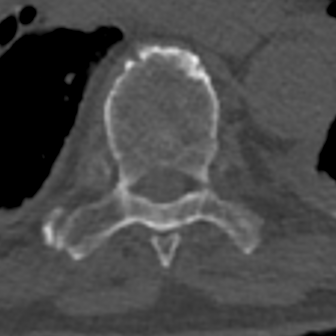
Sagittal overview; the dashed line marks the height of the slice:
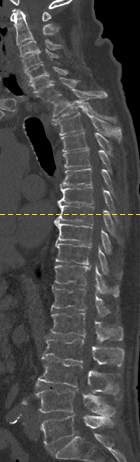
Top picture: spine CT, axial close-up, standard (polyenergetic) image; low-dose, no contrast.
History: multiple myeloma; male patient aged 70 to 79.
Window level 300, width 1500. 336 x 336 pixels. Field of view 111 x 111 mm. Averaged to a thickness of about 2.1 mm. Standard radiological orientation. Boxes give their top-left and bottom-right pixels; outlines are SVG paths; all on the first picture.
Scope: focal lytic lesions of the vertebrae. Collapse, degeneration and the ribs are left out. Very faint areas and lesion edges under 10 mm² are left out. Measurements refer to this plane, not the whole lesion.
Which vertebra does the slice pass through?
Levels in the slice: T7 and T8.
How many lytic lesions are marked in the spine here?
One focal osteolytic lesion.
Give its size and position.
- 15 x 7 mm focal osteolytic lesion, in 3 parts (size of the first), outline M172 107L179 109L186 124L201 134V139L197 143L186 145L182 143L178 135V125L170 119L168 114Z, x1=187 y1=88 x2=207 y2=111 and x1=152 y1=70 x2=179 y2=84.